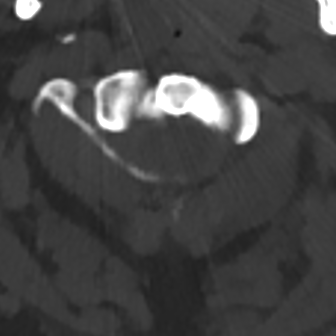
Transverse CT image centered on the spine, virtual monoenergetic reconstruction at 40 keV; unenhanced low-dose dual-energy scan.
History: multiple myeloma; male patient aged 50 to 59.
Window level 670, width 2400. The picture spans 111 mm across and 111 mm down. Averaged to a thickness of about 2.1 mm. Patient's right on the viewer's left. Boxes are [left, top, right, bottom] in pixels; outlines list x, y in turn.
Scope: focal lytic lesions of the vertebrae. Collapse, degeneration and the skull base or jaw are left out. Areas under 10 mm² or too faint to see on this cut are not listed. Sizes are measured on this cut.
Levels in the slice: C1 and C2.
Recorded lesions:
No focal lytic lesion is marked on this image.